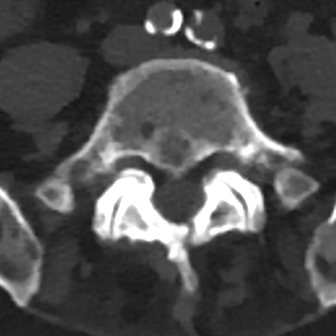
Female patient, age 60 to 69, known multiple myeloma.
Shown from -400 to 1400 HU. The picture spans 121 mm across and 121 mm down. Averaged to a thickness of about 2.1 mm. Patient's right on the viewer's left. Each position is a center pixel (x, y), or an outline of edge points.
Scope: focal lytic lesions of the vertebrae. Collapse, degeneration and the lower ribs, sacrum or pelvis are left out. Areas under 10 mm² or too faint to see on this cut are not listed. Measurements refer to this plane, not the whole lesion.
Transverse CT image centered on the spine, 40 keV virtual monoenergetic image; unenhanced low-dose dual-energy scan.
Lumbar spine.
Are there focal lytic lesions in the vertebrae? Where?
Focal osteolytic lesion, 6 x 5 mm, at center (146, 130).
Summary: one focal osteolytic lesion.